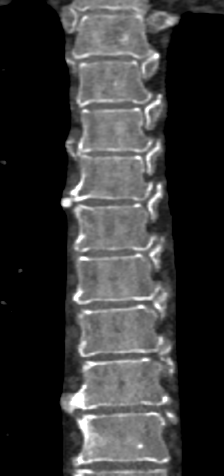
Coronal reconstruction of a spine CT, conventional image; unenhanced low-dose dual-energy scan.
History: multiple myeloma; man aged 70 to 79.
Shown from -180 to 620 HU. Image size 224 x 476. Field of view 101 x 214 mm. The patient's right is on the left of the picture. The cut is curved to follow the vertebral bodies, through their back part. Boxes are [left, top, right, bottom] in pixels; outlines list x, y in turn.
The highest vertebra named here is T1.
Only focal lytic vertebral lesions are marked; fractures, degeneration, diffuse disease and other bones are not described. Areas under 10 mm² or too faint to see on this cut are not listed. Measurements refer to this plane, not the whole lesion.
Levels shown: T1 to T11.
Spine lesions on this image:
Focal lytic lesion, 6 by 4 mm, at [84, 86, 92, 98].
Total: one focal lytic lesion.